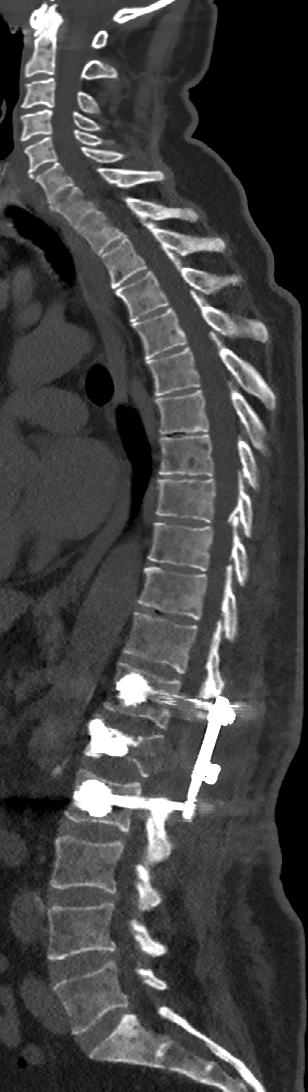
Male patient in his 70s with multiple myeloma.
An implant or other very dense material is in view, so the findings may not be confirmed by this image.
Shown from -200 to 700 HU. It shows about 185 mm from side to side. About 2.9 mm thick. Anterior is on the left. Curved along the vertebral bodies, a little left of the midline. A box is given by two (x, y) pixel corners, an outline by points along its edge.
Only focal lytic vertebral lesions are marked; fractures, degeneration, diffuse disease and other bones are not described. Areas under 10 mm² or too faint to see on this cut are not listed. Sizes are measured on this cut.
Sagittal reconstruction of a spine CT, monoenergetic 80 keV image; unenhanced low-dose dual-energy scan.
Vertebrae in view: C1 to L5.
Spine lesions on this image:
7 x 5 mm focal osteolytic lesion, at (115, 271)-(122, 281). Focal osteolytic lesion, 11 x 5 mm, at (164, 455)-(179, 467). Focal osteolytic lesion, 6 x 4 mm, at (188, 458)-(194, 466). 6 x 5 mm focal osteolytic lesion, at (156, 550)-(163, 559).
Total: four focal osteolytic lesions. Largest: 11 x 5 mm.